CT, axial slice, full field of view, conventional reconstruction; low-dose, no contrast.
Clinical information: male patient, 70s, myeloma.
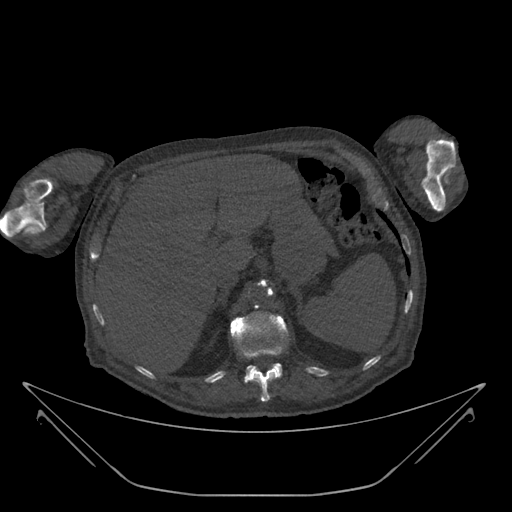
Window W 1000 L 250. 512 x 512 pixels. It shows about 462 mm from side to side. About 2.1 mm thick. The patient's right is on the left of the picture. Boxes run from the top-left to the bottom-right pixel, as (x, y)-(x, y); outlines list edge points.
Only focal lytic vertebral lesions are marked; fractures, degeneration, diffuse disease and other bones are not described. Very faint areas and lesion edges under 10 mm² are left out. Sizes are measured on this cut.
The slice lies in the thoracic and lumbar spine.
Vertebra: (231, 311)-(285, 381).
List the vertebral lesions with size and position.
No lytic lesion was outlined on this cut.